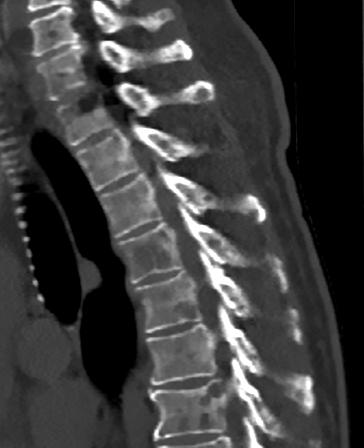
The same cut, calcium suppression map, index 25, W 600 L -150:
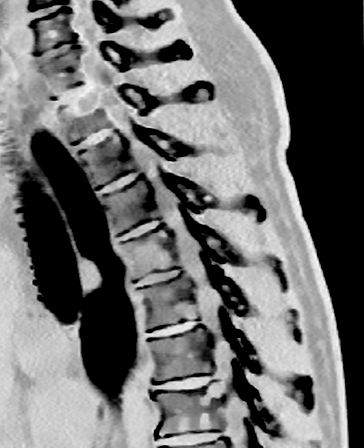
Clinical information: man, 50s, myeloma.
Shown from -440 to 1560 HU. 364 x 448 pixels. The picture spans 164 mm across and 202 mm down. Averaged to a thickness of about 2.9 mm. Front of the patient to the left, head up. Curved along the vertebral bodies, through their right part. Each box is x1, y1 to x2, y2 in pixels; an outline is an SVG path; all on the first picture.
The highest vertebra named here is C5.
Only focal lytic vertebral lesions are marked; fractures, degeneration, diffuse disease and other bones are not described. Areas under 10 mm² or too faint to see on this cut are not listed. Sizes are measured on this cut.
Top picture: spine CT, sagittal reformat, monoenergetic 40 keV image; non-contrast, dual-layer spectral CT.
The image shows C5 to T8.
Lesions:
0.6 x 0.5 cm osteolytic lesion, at x1=51 y1=80 x2=62 y2=93. 1.1 x 0.8 cm osteolytic lesion, at x1=78 y1=92 x2=97 y2=113. Osteolytic lesion, 1.7 x 1.2 cm, at x1=134 y1=245 x2=169 y2=271. Osteolytic lesion, 1.0 x 0.6 cm, seen as 2 separate areas, of which the first was measured, x1=176 y1=302 x2=196 y2=317 and x1=161 y1=288 x2=172 y2=297. Osteolytic lesion, 0.6 x 0.4 cm, at x1=178 y1=419 x2=188 y2=431. Osteolytic lesion, 1.4 x 0.6 cm, at x1=200 y1=382 x2=222 y2=405. 0.7 x 0.4 cm osteolytic lesion, at x1=200 y1=414 x2=209 y2=428.
In all, seven osteolytic lesions on this image. Largest: 1.7 x 1.2 cm.